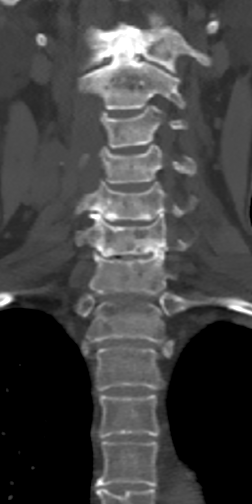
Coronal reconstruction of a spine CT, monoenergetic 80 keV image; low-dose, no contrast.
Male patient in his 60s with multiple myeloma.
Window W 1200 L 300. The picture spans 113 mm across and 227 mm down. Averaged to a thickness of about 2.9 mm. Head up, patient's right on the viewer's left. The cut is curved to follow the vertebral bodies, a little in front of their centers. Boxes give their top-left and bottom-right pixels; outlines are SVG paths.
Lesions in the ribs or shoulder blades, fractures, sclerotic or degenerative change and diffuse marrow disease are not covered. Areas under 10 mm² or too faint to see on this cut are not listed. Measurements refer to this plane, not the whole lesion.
Levels shown: C1 to T5.
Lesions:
5 by 2 mm focal lytic lesion, at x1=134 y1=232 x2=145 y2=237. Focal lytic lesion, 4 by 3 mm, at x1=105 y1=306 x2=113 y2=312.
Summary: two focal lytic lesions.